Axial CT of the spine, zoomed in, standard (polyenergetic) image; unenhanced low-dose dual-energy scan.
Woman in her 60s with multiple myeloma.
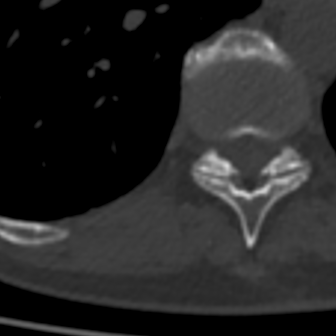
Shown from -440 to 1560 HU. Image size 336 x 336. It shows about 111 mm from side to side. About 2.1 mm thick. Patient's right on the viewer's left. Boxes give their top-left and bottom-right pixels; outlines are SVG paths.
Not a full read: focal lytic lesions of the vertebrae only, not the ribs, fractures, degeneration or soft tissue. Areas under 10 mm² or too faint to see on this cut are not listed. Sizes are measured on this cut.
The slice lies in the thoracic spine.
The slice cuts parts of T10 and T11.
Lesions:
No lytic lesion was outlined on this cut.